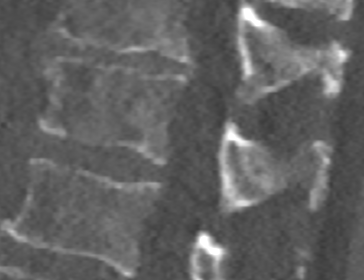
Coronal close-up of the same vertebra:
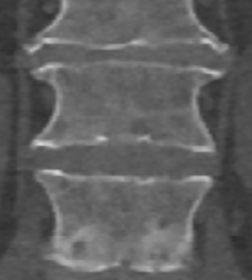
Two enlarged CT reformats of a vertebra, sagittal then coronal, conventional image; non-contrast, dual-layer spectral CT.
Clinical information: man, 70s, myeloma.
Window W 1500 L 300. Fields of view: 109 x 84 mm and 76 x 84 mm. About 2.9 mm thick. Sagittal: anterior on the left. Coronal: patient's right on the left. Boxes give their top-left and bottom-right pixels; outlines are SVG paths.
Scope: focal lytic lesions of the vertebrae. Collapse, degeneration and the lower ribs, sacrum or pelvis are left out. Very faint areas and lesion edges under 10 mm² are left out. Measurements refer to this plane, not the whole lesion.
The pictures show the thoracic and lumbar spine.
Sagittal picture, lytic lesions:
Focal osteolytic lesion, 11 x 7 mm, in 2 parts (size of the first), x1=63 y1=63 x2=91 y2=91 and x1=76 y1=99 x2=89 y2=111. 6 x 4 mm focal osteolytic lesion, at x1=122 y1=126 x2=139 y2=139. 17 x 8 mm focal osteolytic lesion, at x1=27 y1=179 x2=55 y2=235.
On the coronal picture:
Focal osteolytic lesion, 6 x 4 mm, at x1=131 y1=120 x2=149 y2=133.
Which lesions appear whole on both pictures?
The lesion at x1=122 y1=126 x2=139 y2=139 (sagittal) is the one at x1=131 y1=120 x2=149 y2=133 (coronal): 5 mm front to back, 6 mm side to side, 4 mm tall.